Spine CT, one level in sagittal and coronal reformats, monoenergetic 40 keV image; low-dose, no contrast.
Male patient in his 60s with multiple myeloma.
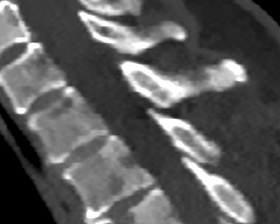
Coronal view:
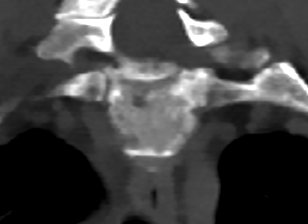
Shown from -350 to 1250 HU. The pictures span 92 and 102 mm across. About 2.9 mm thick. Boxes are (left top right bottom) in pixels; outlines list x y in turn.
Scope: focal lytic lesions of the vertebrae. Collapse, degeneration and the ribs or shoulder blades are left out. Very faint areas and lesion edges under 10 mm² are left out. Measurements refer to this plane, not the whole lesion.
Cervical and thoracic spine.
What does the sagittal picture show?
- 6 x 4 mm osteolytic lesion, at (31 54 44 69).
- 9 x 4 mm osteolytic lesion, at (49 98 71 116).
- 6 x 5 mm osteolytic lesion, at (108 174 123 193).
- 6 x 4 mm osteolytic lesion, at (117 156 136 167).
- Partly shown osteolytic lesion, at (110 216 133 223).
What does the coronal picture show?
- 6 x 4 mm osteolytic lesion, at (124 134 137 149).
- 7 x 5 mm osteolytic lesion, at (133 92 149 109).
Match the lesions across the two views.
The lesion at (49 98 71 116) (sagittal) is the one at (133 92 149 109) (coronal).